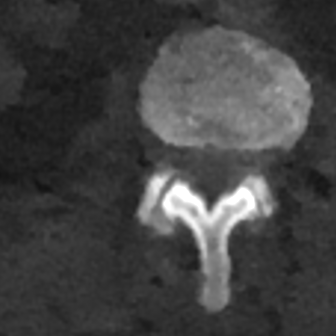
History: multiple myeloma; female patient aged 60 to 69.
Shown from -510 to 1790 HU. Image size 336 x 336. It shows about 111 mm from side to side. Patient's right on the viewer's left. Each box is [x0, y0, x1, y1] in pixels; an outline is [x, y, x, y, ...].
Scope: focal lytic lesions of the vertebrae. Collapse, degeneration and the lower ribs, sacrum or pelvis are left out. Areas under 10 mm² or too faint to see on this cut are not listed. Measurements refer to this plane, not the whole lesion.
Transverse CT image centered on the spine, virtual monoenergetic reconstruction at 40 keV; low-dose, no contrast.
Region: lumbar spine.
The vertebra's cross-section is at [139, 28, 309, 308].
Spine lesions on this image:
No lytic lesion was outlined on this cut.